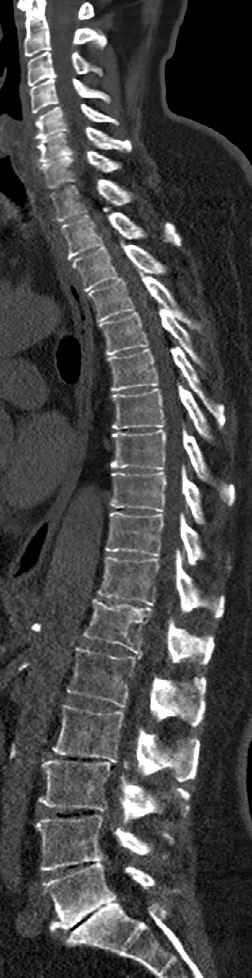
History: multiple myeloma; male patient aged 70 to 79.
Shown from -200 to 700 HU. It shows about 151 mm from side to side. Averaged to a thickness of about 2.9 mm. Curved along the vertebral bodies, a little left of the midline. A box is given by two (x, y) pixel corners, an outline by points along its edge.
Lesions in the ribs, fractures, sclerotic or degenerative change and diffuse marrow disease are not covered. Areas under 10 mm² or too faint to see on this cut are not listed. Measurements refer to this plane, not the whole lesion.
Sagittal CT reformat of the spine, standard (polyenergetic) image; low-dose, no contrast.
Levels shown: C1 to L5.
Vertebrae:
C1: (18, 0)-(92, 19)
C2: (23, 0)-(105, 56)
C3: (27, 52)-(102, 86)
C4: (30, 78)-(109, 112)
C5: (36, 104)-(118, 138)
C6: (38, 127)-(131, 161)
C7: (40, 151)-(119, 187)
T1: (51, 180)-(130, 221)
T2: (62, 213)-(180, 258)
T3: (73, 245)-(164, 289)
T4: (89, 277)-(185, 320)
T5: (100, 309)-(198, 358)
T6: (108, 348)-(224, 426)
T7: (112, 386)-(210, 437)
T8: (110, 430)-(233, 504)
T9: (110, 473)-(203, 522)
T10: (105, 513)-(201, 564)
T11: (98, 552)-(224, 617)
T12: (84, 599)-(214, 664)
L1: (67, 648)-(206, 725)
L2: (53, 705)-(200, 780)
L3: (40, 761)-(188, 817)
L4: (36, 816)-(148, 869)
L5: (44, 864)-(153, 929)
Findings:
6 x 5 mm focal osteolytic lesion, at (123, 438)-(131, 447).
Total: one focal osteolytic lesion.